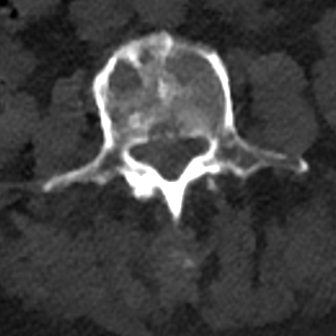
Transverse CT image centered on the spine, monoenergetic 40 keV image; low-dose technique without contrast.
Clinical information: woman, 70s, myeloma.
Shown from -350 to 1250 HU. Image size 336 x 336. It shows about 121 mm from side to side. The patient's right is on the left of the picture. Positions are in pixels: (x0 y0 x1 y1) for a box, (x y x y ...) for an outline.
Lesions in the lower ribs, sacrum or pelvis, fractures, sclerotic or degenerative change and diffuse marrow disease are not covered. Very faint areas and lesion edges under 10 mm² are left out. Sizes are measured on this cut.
Lumbar spine.
The slice passes through L3.
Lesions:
Focal lytic lesion, 13 x 8 mm, at (99 142 123 173).
Focal lytic lesion, 12 x 10 mm, seen as 2 separate areas, of which the first was measured, (109 62 141 92) and (111 107 123 122).